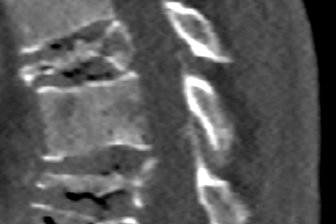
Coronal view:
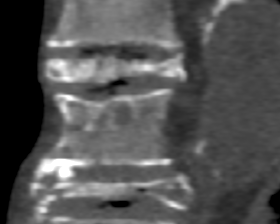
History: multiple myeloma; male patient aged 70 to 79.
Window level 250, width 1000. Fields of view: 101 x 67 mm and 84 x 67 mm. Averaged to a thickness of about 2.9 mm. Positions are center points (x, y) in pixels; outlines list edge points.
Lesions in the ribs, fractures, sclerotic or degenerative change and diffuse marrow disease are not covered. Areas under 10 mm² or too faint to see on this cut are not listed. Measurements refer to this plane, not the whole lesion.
Sagittal and coronal CT close-ups of one vertebra, standard (polyenergetic) image; low-dose, no contrast.
Region: thoracic spine.
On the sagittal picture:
| Label | Size on this cut | Position |
|---|---|---|
| lytic lesion | 7 x 4 mm | center (65, 107) |
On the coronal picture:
| Label | Size on this cut | Position |
|---|---|---|
| lytic lesion | 5 x 3 mm | center (73, 127) |
| lytic lesion | 7 x 5 mm | center (122, 115) |
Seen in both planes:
Sagittal center (65, 107) matches coronal center (122, 115).